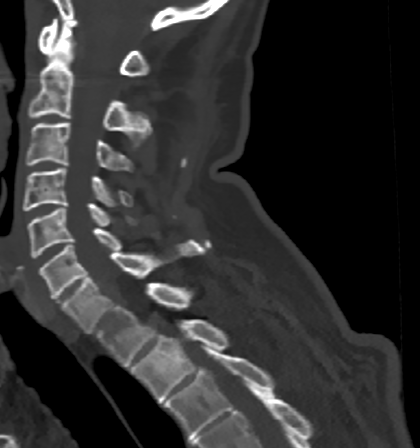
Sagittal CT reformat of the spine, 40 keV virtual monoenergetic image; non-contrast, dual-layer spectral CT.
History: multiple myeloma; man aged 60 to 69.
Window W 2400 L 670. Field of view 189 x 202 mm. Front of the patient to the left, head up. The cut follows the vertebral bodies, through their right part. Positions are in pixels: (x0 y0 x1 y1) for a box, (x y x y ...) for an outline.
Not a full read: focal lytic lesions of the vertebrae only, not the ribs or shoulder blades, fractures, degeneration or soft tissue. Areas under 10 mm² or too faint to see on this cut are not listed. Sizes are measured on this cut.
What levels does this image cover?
Levels shown: C1 to T4.
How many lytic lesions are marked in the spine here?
Four lytic lesions.
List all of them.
- 5 x 3 mm lytic lesion, at (29 192 36 202).
- 7 x 3 mm lytic lesion, at (34 224 41 238).
- 15 x 8 mm lytic lesion, outline (114 317 118 319 128 317 130 319 125 327 120 328 113 335 114 341 106 341 103 338 104 330).
- 7 x 3 mm lytic lesion, at (197 396 208 406).